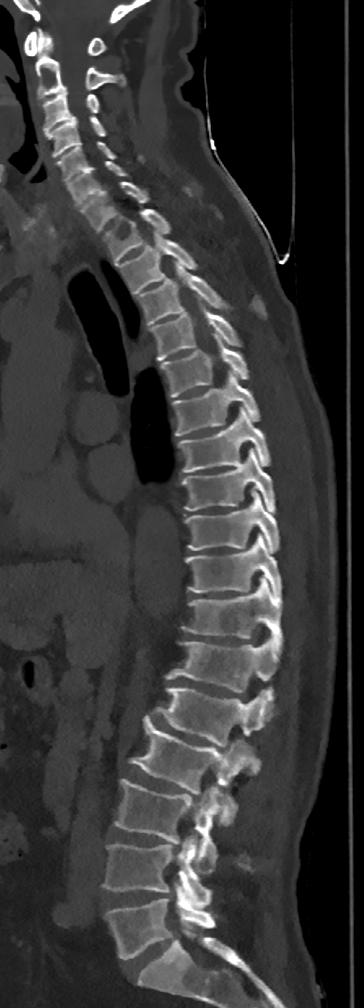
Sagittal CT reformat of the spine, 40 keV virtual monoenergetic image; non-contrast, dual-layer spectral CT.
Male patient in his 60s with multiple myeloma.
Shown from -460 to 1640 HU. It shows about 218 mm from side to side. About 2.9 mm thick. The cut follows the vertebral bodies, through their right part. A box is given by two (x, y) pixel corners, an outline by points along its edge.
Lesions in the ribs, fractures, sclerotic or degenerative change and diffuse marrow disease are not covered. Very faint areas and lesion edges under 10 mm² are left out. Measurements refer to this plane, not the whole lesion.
Vertebrae in view: C1 to L5.
Recorded lesions:
1.4 x 0.8 cm osteolytic lesion, at (40, 68)-(55, 88). Osteolytic lesion, 1.2 x 0.9 cm, at (112, 222)-(130, 239). 1.9 x 1.4 cm osteolytic lesion, at (220, 607)-(246, 631).
Summary: three osteolytic lesions. Largest: 1.9 x 1.4 cm.